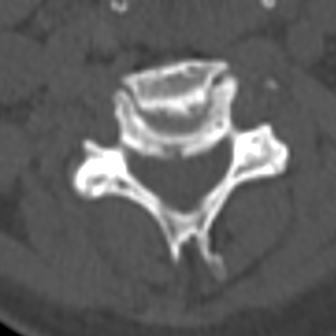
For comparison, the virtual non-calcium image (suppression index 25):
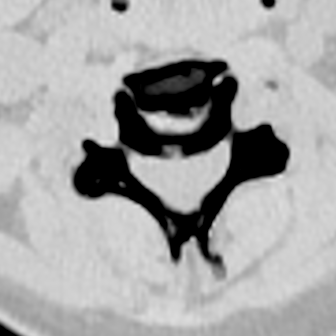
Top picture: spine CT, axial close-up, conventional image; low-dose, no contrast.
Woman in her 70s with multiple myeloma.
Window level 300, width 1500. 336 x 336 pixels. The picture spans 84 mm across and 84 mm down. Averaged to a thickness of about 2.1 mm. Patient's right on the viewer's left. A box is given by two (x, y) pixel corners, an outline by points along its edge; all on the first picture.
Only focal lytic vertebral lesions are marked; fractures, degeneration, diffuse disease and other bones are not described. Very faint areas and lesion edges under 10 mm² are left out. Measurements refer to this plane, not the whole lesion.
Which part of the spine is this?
Cervical spine.
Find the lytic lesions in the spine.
No focal lytic lesion is marked on this image.